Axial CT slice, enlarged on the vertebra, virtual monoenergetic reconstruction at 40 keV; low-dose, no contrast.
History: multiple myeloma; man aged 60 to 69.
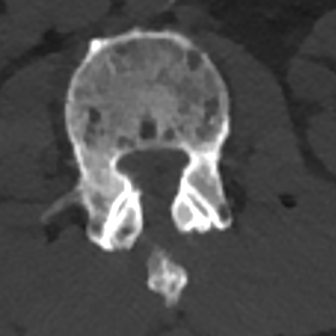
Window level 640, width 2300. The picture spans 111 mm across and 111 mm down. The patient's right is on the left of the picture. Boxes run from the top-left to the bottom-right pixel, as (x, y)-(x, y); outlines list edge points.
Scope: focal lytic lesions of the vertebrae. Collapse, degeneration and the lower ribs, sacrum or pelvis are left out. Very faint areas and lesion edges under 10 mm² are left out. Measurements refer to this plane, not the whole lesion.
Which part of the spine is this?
The slice lies in the lumbar spine.
Levels in the slice: L2 and L3.
L3 lies at (45, 29)-(230, 250).
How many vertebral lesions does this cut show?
Four focal lytic lesions.
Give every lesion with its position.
0.8 x 0.4 cm focal lytic lesion, at (86, 107)-(100, 132).
0.6 x 0.4 cm focal lytic lesion, at (140, 121)-(153, 138).
0.6 x 0.4 cm focal lytic lesion, at (187, 51)-(200, 70).
0.7 x 0.4 cm focal lytic lesion, at (205, 99)-(218, 117).